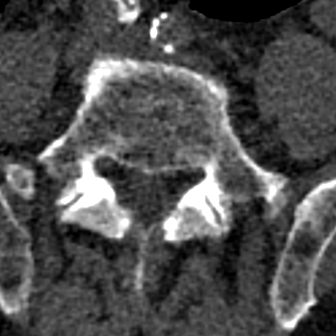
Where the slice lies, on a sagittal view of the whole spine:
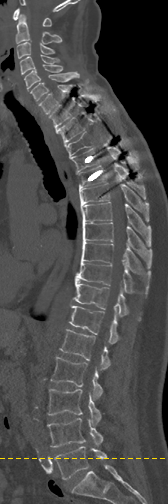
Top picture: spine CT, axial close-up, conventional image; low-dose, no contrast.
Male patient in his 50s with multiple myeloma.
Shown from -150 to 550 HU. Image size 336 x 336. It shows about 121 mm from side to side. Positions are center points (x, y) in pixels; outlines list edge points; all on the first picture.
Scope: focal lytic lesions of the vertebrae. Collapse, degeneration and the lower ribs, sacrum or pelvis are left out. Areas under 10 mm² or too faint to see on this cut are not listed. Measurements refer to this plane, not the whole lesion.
Level: L5.
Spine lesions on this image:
8 x 5 mm focal lytic lesion, at center (132, 89). Focal lytic lesion, 17 x 7 mm, outline (152, 148) (155, 149) (157, 156) (171, 154) (171, 162) (162, 166) (152, 166) (149, 159) (124, 157) (124, 154) (128, 153) (149, 153). 6 x 4 mm focal lytic lesion, at center (160, 114).
In all, three focal lytic lesions on this image. Largest: 17 x 7 mm.